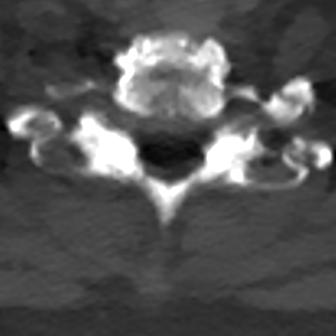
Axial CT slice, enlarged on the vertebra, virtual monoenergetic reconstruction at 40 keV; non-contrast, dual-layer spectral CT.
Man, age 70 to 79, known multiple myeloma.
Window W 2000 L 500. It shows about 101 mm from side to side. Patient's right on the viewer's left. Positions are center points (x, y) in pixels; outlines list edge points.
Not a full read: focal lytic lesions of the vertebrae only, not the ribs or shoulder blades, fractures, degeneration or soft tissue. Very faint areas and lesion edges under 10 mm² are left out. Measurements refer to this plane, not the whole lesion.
Region: cervical and thoracic spine.
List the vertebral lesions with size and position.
10 by 3 mm focal osteolytic lesion, at center (165, 74).
Total: one focal osteolytic lesion.